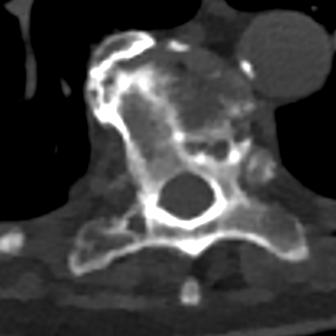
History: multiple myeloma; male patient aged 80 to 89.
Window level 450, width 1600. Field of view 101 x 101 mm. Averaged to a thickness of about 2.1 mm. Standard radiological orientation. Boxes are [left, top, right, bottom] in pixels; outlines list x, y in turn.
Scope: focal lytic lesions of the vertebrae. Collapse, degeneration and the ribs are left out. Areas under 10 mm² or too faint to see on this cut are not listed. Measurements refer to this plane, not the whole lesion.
Transverse CT image centered on the spine, virtual monoenergetic reconstruction at 40 keV; low-dose technique without contrast.
The slice lies in the thoracic spine.
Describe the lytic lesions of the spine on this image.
Osteolytic lesion, 1.1 x 0.6 cm, seen as 2 separate areas, of which the first was measured, [192, 139, 226, 157] and [232, 120, 244, 141].
Total: one osteolytic lesion.